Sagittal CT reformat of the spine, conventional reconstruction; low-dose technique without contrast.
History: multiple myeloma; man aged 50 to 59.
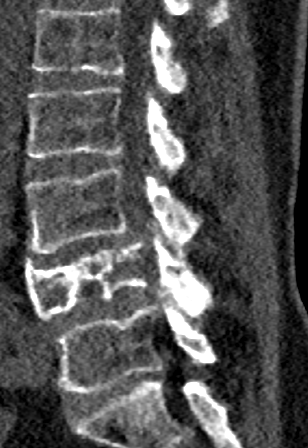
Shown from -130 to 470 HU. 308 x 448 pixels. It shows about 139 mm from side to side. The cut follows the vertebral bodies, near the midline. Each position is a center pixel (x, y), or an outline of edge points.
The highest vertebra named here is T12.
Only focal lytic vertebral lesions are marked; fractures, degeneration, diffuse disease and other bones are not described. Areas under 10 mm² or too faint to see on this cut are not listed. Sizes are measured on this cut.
The image shows T12 to L5.
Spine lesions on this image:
| Finding | Size | Location |
|---|---|---|
| lytic lesion | 12 x 8 mm | center (63, 31) |
| lytic lesion | 11 x 8 mm | center (54, 298) |
| lytic lesion | 16 x 9 mm | center (122, 271) |
| lytic lesion | 10 x 7 mm | in 2 parts (size of the first), center (142, 332) and center (142, 354) |